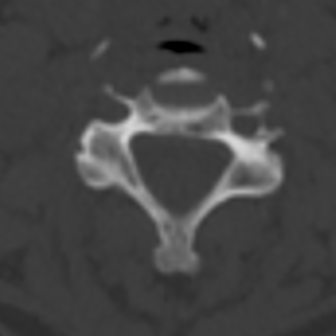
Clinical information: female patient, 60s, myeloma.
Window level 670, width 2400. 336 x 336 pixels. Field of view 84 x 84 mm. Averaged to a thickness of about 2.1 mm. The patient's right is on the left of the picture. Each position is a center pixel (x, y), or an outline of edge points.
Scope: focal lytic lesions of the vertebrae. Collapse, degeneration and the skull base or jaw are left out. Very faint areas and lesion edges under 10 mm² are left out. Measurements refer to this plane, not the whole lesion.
Axial CT slice, enlarged on the vertebra, conventional image; low-dose, no contrast.
Cervical spine.
Levels in the slice: C3 and C4.
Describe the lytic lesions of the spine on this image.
No focal lytic lesion is marked on this image.